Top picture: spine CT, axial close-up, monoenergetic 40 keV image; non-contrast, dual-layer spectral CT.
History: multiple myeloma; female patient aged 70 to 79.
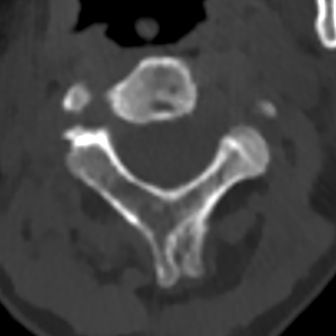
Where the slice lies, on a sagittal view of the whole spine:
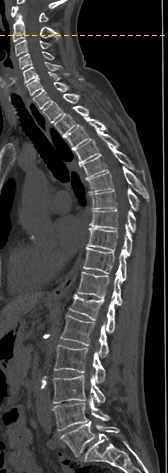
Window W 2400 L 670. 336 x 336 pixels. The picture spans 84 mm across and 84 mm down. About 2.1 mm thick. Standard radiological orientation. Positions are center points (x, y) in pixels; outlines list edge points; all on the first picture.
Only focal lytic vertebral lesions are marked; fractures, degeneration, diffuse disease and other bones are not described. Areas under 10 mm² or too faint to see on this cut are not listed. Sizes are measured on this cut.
Levels in the slice: C2 and C3.
Lesions:
No focal lytic lesion is marked on this image.